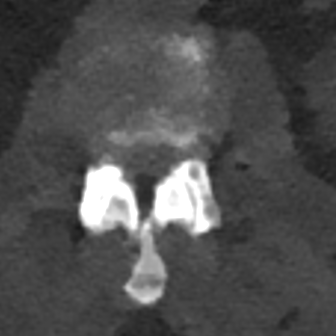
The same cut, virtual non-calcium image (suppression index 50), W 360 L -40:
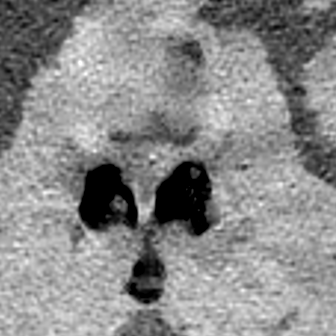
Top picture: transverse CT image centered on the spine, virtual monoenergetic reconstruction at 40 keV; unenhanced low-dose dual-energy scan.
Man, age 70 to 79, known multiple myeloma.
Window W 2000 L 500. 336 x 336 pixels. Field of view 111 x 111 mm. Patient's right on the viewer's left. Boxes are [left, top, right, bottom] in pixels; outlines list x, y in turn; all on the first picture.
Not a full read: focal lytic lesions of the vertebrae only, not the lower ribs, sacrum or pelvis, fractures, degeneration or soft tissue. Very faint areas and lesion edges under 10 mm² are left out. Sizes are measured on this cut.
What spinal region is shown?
Lumbar spine.
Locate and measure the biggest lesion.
No lytic lesion is recorded on this cut.